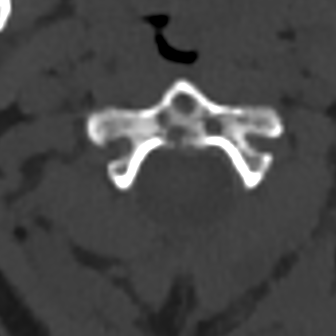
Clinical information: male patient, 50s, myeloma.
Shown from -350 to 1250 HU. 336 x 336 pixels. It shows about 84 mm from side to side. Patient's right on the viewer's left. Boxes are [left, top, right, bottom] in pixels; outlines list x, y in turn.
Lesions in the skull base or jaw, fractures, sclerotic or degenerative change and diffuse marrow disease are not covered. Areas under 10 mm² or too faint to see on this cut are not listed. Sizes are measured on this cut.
Axial CT of the spine, zoomed in, monoenergetic 40 keV image; non-contrast, dual-layer spectral CT.
This is C2.
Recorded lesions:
9 mm focal lytic lesion, in 2 parts (size of the first), outline [160, 114, 167, 116, 169, 125, 178, 125, 185, 131, 177, 146, 167, 138, 166, 130, 159, 122] and [203, 117, 220, 132]. Focal lytic lesion, 5 mm, at [175, 94, 193, 113].
Total: two focal lytic lesions. Largest: 9 mm.